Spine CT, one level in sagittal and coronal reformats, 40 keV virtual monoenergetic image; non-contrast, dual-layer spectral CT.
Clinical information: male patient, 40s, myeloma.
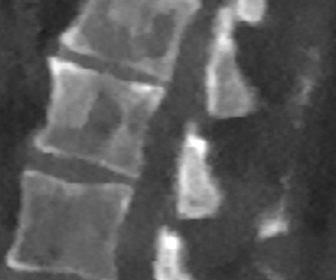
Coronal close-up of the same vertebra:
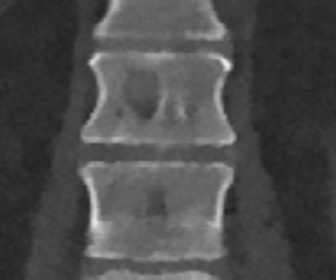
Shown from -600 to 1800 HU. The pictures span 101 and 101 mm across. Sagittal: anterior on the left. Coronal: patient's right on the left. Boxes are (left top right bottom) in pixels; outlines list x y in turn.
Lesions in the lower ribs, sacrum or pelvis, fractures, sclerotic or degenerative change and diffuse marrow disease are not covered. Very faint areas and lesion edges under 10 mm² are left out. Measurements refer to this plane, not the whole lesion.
The pictures show the thoracic and lumbar spine.
Centered on L1. Also in view: T11, T12, L2 and L3.
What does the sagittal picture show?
| Label | Size on this cut | Position |
|---|---|---|
| osteolytic lesion | 14 x 8 mm | (141 15 172 57) |
| osteolytic lesion | 14 x 10 mm | (86 92 120 138) |
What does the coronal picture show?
| Label | Size on this cut | Position |
|---|---|---|
| osteolytic lesion | 17 x 11 mm | (123 67 158 119) |
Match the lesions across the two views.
The lesion at (86 92 120 138) (sagittal) is the one at (123 67 158 119) (coronal): 10 mm front to back, 11 mm side to side, 16 mm tall.